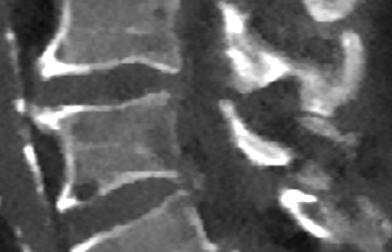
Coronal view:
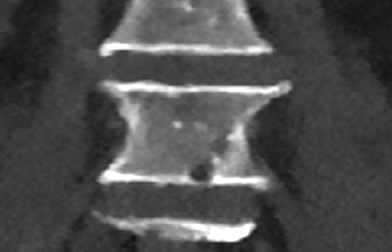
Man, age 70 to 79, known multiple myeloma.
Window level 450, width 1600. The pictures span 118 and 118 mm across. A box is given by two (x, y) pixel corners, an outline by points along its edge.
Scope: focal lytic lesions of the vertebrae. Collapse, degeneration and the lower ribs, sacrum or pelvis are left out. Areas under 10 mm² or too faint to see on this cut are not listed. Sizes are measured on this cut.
Two enlarged CT reformats of a vertebra, sagittal then coronal, monoenergetic 40 keV image; non-contrast, dual-layer spectral CT.
Region: lumbar spine.
The pictures are centered on L4. Neighbors in view: L2, L3 and L5.
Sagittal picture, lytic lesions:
[{"label": "lytic lesion", "size": "0.7 x 0.5 cm", "location": "(75, 182)-(95, 200)"}]
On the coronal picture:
[{"label": "lytic lesion", "size": "0.7 x 0.4 cm", "location": "(191, 163)-(209, 180)"}]
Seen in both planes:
The lesion at (75, 182)-(95, 200) (sagittal) is the one at (191, 163)-(209, 180) (coronal): 6 mm front to back, 6 mm side to side, 6 mm tall.